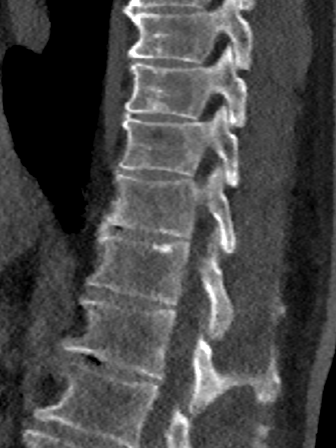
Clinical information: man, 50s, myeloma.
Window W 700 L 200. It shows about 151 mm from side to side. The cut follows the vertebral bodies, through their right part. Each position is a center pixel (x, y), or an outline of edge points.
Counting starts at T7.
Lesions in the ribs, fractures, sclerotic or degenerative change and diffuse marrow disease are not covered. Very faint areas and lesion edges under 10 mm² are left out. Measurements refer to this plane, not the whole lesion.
Sagittal CT reformat of the spine, monoenergetic 80 keV image; low-dose technique without contrast.
Vertebrae in view: T7 to L3.
Lesions:
[{"label": "focal lytic lesion", "size": "14 x 10 mm", "location": "outline (172, 73) (184, 73) (189, 79) (191, 83) (186, 86) (186, 90) (189, 92) (188, 95) (182, 97) (183, 92) (178, 85) (163, 85) (167, 79) (166, 75)"}]